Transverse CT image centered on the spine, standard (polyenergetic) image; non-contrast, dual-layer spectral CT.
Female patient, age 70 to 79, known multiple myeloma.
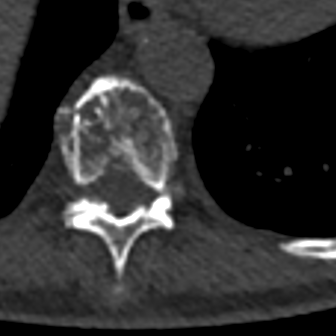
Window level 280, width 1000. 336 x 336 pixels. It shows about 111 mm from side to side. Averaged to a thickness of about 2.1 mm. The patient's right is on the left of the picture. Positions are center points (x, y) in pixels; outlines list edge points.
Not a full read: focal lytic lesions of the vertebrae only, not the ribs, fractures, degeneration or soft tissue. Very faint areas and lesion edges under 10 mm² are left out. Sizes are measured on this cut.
Region: thoracic spine.
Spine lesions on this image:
Lytic lesion, 21 by 13 mm, seen as 2 separate areas, of which the first was measured, outline (92, 99) (99, 100) (99, 105) (94, 108) (97, 120) (106, 130) (118, 128) (120, 132) (109, 140) (105, 153) (98, 154) (91, 160) (85, 160) (80, 156) (80, 133) (86, 134) (91, 123) (81, 116) (80, 111) (83, 105) and outline (122, 90) (143, 96) (152, 111) (149, 118) (137, 130) (134, 130) (130, 124) (138, 118) (139, 109) (121, 102) (118, 94); about 20 HU inside.